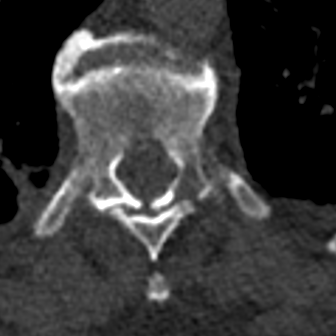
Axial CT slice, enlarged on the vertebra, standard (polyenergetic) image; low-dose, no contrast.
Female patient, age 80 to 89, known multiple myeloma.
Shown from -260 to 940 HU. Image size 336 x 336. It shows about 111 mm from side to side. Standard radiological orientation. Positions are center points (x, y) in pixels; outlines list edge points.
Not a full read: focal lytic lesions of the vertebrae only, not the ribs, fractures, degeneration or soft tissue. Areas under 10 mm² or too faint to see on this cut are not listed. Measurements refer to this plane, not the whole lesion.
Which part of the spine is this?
Thoracic spine.
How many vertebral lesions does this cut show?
One focal osteolytic lesion.
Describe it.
- Focal osteolytic lesion, 14 x 6 mm, outline (187, 164) (190, 164) (196, 171) (196, 203) (194, 205) (188, 199) (177, 197) (177, 188).